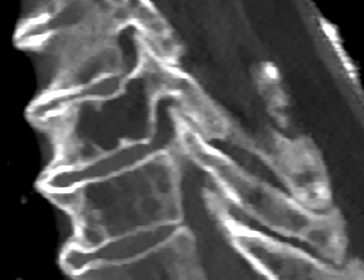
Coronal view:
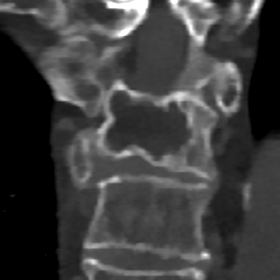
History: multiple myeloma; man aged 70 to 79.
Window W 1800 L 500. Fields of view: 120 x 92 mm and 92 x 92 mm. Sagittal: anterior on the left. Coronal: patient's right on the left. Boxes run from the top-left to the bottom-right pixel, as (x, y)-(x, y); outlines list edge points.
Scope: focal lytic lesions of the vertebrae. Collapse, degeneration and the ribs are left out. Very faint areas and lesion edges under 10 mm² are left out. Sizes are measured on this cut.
Spine CT, one level in sagittal and coronal reformats, monoenergetic 40 keV image; non-contrast, dual-layer spectral CT.
Region: thoracic spine.
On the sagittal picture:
Focal osteolytic lesion, 7 by 3 mm, at (81, 64)-(97, 81). Focal osteolytic lesion, 32 by 18 mm, outline (139, 79) (145, 81) (147, 102) (144, 135) (122, 136) (114, 148) (102, 148) (94, 143) (92, 152) (83, 155) (81, 150) (85, 146) (83, 139) (78, 137) (81, 106) (90, 104) (99, 111) (109, 100) (125, 95) (130, 82). 19 by 14 mm focal osteolytic lesion, at (86, 180)-(136, 227).
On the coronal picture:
Focal osteolytic lesion, 29 by 20 mm, outline (119, 92) (149, 107) (175, 104) (185, 116) (191, 136) (175, 153) (168, 152) (159, 158) (135, 144) (123, 149) (111, 148) (107, 131) (115, 121) (112, 99). Focal osteolytic lesion, 12 by 4 mm, at (107, 198)-(120, 233).
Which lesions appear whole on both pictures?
The lesion at (78, 79)-(147, 155) (sagittal) is the one at (107, 92)-(191, 158) (coronal): 23 mm front to back, 28 mm side to side, 25 mm tall.
Sagittal (86, 180)-(136, 227) matches coronal (107, 198)-(120, 233); AP 17 mm, transverse 4 mm, craniocaudal 16 mm.